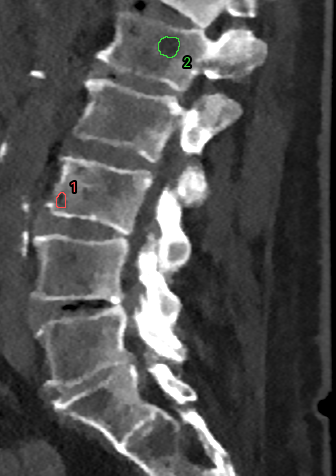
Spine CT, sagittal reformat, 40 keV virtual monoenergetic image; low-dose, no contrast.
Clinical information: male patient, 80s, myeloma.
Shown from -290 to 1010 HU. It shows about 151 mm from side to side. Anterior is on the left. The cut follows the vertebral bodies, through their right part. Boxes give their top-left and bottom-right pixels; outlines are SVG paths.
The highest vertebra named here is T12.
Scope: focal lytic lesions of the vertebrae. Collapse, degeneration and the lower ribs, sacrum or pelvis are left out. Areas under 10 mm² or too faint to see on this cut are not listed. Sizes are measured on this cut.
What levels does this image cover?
Levels shown: T12 to L5.
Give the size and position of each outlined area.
1. 6 x 3 mm osteolytic lesion, at x1=57 y1=193 x2=64 y2=206.
2. 10 x 9 mm osteolytic lesion, at x1=159 y1=37 x2=178 y2=56.